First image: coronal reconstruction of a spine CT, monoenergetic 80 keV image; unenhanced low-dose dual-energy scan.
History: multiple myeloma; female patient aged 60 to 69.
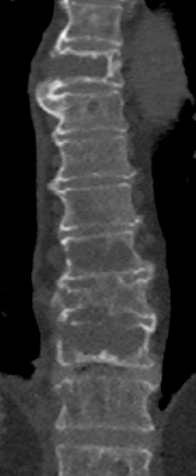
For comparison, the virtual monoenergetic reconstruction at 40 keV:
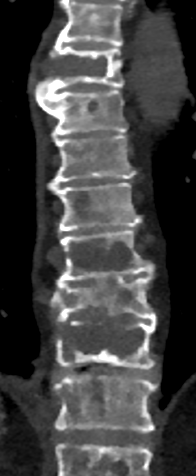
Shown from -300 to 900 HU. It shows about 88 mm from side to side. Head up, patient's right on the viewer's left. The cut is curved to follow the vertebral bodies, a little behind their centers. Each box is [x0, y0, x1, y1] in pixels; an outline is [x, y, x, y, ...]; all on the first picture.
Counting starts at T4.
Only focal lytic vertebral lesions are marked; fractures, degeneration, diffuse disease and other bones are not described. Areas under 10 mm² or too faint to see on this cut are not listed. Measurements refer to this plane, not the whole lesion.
The image shows T4 to L1.
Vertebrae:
T4: [57, 1, 122, 44]; T5: [44, 46, 122, 88]; T6: [38, 85, 126, 134]; T7: [54, 136, 135, 181]; T8: [54, 183, 141, 230]; T9: [62, 231, 153, 280]; T10: [51, 278, 154, 319]; T11: [58, 319, 154, 367]; T12: [56, 374, 155, 431]; L1: [56, 444, 152, 475]
Spine lesions on this image:
Lytic lesion, 5 mm, seen as 2 separate areas, of which the first was measured, [103, 24, 113, 35] and [108, 11, 115, 20]. 25 mm lytic lesion, at [53, 54, 107, 77]. 6 mm lytic lesion, at [88, 100, 98, 112]. Lytic lesion, 14 mm, at [71, 191, 89, 218]. Lytic lesion, 29 mm, outline [97, 238, 101, 240, 99, 245, 106, 250, 115, 242, 122, 241, 133, 255, 129, 262, 130, 266, 122, 270, 76, 268, 69, 255, 71, 243, 89, 242]. 7 mm lytic lesion, at [118, 290, 133, 303]. Lytic lesion, 38 mm, outline [105, 322, 126, 330, 140, 328, 144, 333, 141, 345, 135, 352, 123, 358, 112, 354, 107, 348, 101, 349, 97, 354, 85, 354, 74, 348, 74, 359, 64, 358, 64, 324, 102, 325]. 13 mm lytic lesion, seen as 2 separate areas, of which the first was measured, [82, 376, 102, 402] and outline [64, 385, 67, 385, 67, 390, 71, 394, 78, 395, 77, 407, 80, 410, 75, 417, 71, 415, 66, 406, 66, 398, 61, 394, 63, 390, 62, 386]. Lytic lesion, partly visible, seen as 3 separate areas, [91, 456, 128, 475], [64, 448, 87, 475] and [134, 455, 142, 469].
In all, nine lytic lesions on this image.